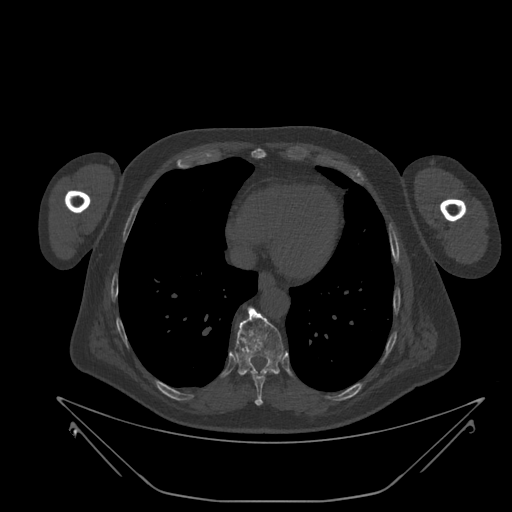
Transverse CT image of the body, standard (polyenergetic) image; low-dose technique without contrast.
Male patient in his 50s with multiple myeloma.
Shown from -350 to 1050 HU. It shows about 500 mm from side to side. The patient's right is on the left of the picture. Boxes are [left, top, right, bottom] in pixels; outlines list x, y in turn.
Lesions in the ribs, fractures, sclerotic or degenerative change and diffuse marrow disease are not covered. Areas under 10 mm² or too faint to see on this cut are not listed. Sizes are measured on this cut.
The slice lies in the thoracic spine.
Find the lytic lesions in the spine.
| Label | Size on this cut | Position |
|---|---|---|
| focal osteolytic lesion | 5 by 4 mm | [236, 348, 239, 352] |
| focal osteolytic lesion | 8 by 4 mm | [239, 340, 244, 346] |
| focal osteolytic lesion | 18 by 7 mm | [244, 319, 259, 330] |
| focal osteolytic lesion | 6 by 4 mm | [269, 329, 273, 333] |